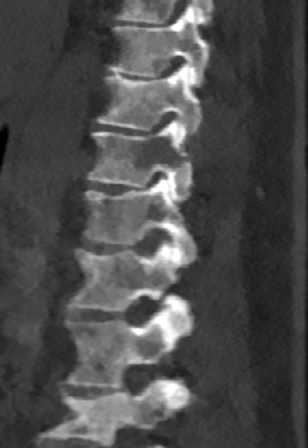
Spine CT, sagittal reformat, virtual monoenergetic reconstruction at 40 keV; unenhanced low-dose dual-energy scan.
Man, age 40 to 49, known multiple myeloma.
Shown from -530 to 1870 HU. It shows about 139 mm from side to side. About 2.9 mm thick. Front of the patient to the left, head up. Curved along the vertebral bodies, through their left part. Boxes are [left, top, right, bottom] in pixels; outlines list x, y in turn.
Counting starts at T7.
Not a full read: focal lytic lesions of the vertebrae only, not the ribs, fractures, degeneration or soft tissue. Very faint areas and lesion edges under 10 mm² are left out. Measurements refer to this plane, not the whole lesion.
Vertebrae in view: T7 to L2.
Vertebrae:
T7: [116, 0, 212, 24]
T8: [111, 5, 208, 84]
T9: [98, 64, 201, 139]
T10: [87, 120, 191, 200]
T11: [83, 179, 195, 265]
T12: [68, 242, 191, 334]
L1: [66, 310, 178, 387]
L2: [48, 381, 186, 444]
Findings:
6 x 4 mm osteolytic lesion, at [152, 60, 162, 70]. Osteolytic lesion, 6 x 4 mm, at [107, 136, 115, 147]. 21 x 14 mm osteolytic lesion, at [133, 137, 179, 168]. Osteolytic lesion, 4 x 4 mm, at [103, 198, 111, 207]. Osteolytic lesion, 8 x 7 mm, at [146, 205, 163, 220]. 5 x 3 mm osteolytic lesion, at [94, 363, 104, 370].
In all, six osteolytic lesions on this image. The largest measures 21 x 14 mm.